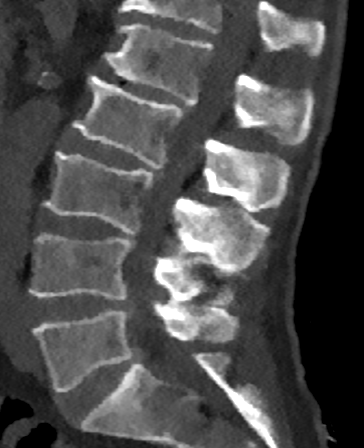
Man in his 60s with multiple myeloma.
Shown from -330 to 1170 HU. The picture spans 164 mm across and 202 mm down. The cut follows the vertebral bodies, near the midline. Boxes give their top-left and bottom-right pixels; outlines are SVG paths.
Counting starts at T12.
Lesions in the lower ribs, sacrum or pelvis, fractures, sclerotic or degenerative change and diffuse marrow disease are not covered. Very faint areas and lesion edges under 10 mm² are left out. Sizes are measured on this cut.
Sagittal CT reformat of the spine, virtual monoenergetic reconstruction at 40 keV; unenhanced low-dose dual-energy scan.
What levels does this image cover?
Vertebrae in view: T12 to L5.
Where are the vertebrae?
T12: x1=119 y1=0 x2=323 y2=55; L1: x1=105 y1=26 x2=312 y2=144; L2: x1=75 y1=76 x2=288 y2=211; L3: x1=45 y1=152 x2=269 y2=267; L4: x1=29 y1=234 x2=233 y2=303; L5: x1=32 y1=303 x2=234 y2=391
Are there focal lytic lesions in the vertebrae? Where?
- 9 x 7 mm focal osteolytic lesion, at x1=147 y1=52 x2=162 y2=70.